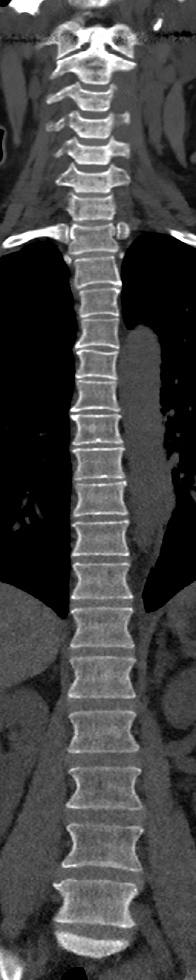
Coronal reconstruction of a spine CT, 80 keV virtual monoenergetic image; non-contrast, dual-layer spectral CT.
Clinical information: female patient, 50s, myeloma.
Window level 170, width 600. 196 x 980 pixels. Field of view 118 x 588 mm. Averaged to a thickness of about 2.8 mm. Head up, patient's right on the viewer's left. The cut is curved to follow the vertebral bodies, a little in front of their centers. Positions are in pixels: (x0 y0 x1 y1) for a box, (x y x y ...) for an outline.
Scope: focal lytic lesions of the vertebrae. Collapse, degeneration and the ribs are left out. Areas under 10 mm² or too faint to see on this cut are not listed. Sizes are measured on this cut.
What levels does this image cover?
Levels shown: C1 to L5.
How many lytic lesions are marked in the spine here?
Three focal osteolytic lesions.
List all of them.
6 by 2 mm focal osteolytic lesion, at (91 67 101 70).
8 by 4 mm focal osteolytic lesion, at (75 201 81 214).
4 by 3 mm focal osteolytic lesion, at (84 433 90 438).